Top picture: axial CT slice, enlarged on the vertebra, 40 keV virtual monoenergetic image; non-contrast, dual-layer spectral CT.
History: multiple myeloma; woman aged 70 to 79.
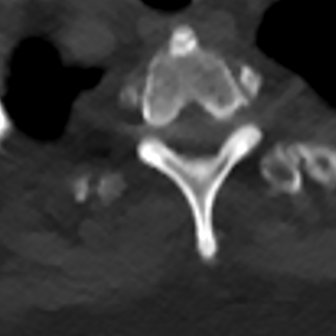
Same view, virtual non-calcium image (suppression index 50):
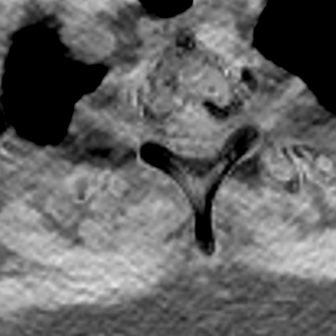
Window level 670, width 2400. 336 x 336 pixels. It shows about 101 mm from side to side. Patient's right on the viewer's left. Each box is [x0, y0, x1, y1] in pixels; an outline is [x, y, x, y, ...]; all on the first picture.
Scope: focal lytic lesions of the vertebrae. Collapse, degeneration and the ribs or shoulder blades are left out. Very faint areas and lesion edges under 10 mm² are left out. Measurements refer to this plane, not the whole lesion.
The slice lies in the thoracic spine.
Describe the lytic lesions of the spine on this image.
No focal lytic lesion is marked on this image.